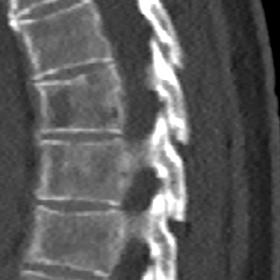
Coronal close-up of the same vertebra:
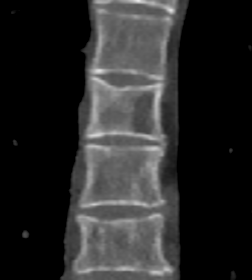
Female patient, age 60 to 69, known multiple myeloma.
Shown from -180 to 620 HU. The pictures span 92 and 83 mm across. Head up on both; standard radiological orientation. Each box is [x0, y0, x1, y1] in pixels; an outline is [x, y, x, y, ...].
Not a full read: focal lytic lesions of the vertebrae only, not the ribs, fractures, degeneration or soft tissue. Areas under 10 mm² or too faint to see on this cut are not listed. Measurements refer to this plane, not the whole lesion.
Sagittal and coronal CT close-ups of one vertebra, virtual monoenergetic reconstruction at 80 keV; unenhanced low-dose dual-energy scan.
Region: thoracic spine.
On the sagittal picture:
- Lytic lesion, 13 by 7 mm, outline [62, 89, 68, 91, 66, 99, 72, 110, 72, 116, 65, 126, 54, 126, 50, 122, 55, 116, 50, 109, 50, 99].
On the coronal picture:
Lytic lesion, 14 by 7 mm, outline [143, 93, 151, 94, 151, 107, 148, 110, 148, 125, 151, 130, 148, 133, 139, 132, 131, 126, 131, 116, 134, 113, 133, 100].
Lytic lesion, 6 by 4 mm, at [96, 175, 107, 193].
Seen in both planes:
Sagittal [50, 89, 72, 126] matches coronal [131, 93, 151, 133]; AP 7 mm, transverse 7 mm, craniocaudal 13 mm.